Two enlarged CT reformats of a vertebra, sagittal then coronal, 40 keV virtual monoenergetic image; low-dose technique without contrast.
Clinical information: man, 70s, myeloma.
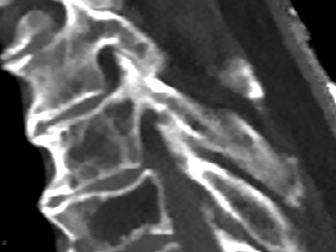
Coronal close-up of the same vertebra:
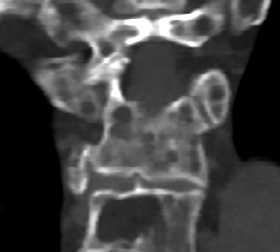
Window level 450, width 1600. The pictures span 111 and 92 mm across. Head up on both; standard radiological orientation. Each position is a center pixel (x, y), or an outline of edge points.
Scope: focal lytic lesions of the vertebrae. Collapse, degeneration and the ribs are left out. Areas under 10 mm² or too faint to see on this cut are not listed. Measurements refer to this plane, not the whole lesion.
Thoracic spine.
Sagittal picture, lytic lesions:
- 16 by 12 mm focal lytic lesion, at center (92, 147).
- 11 by 8 mm focal lytic lesion, at center (117, 118).
- 27 by 14 mm focal lytic lesion, outline (146, 180) (150, 180) (157, 188) (157, 221) (132, 228) (127, 234) (122, 234) (115, 244) (93, 238) (90, 217) (99, 206) (111, 198) (129, 194).
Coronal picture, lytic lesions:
11 by 7 mm focal lytic lesion, at center (121, 122).
12 by 4 mm focal lytic lesion, in 2 parts (size of the first), center (195, 151) and center (184, 113).
24 by 17 mm focal lytic lesion, outline (132, 196) (152, 196) (162, 202) (162, 216) (168, 231) (160, 247) (155, 244) (153, 230) (149, 230) (146, 237) (135, 237) (128, 248) (123, 246) (121, 239) (106, 242) (98, 239) (98, 218) (104, 201).
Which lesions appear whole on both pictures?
Sagittal center (117, 118) matches coronal center (121, 122); AP 8 mm, transverse 7 mm, craniocaudal 10 mm.
The lesion at center (123, 212) (sagittal) is the one at center (132, 222) (coronal): 22 mm front to back, 24 mm side to side, 21 mm tall.